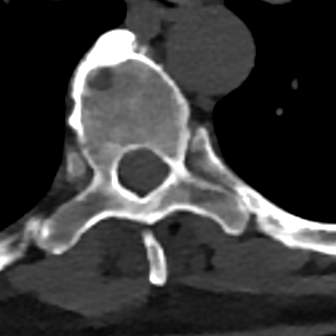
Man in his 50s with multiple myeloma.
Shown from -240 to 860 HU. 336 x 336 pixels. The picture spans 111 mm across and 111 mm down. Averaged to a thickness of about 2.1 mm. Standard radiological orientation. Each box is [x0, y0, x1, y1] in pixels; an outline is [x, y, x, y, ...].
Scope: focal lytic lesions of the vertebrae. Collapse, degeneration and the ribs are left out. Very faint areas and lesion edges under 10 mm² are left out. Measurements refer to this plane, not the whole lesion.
Axial CT of the spine, zoomed in, 40 keV virtual monoenergetic image; unenhanced low-dose dual-energy scan.
Region: thoracic spine.
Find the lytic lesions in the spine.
10 by 7 mm osteolytic lesion, outline [105, 67, 114, 68, 114, 84, 105, 90, 89, 87, 89, 81].